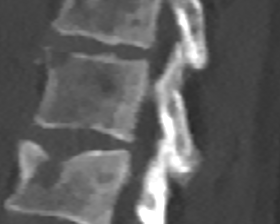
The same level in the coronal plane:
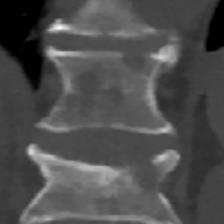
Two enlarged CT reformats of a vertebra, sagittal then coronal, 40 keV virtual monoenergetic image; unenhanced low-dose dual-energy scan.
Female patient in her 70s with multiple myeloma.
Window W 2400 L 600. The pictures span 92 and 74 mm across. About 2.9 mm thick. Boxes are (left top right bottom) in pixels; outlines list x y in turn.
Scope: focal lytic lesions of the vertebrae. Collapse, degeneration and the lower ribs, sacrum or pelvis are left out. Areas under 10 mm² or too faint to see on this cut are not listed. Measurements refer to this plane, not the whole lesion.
Region: thoracic and lumbar spine.
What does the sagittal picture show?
- Partly shown osteolytic lesion, at (74 0 88 16).
- 6 x 4 mm osteolytic lesion, at (51 52 68 64).
- 6 x 4 mm osteolytic lesion, at (99 76 113 93).
- 11 x 8 mm osteolytic lesion, at (31 160 62 187).
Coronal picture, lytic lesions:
20 x 15 mm osteolytic lesion, outline (84 71 96 73 101 91 112 85 116 86 122 94 119 106 115 106 103 93 93 96 93 109 85 116 80 114 77 107 67 106 64 103 66 96 80 94 79 75).
7 x 4 mm osteolytic lesion, at (124 57 143 68).
11 x 8 mm osteolytic lesion, at (134 162 158 194).
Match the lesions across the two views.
Sagittal (51 52 68 64) matches coronal (124 57 143 68); AP 6 mm, transverse 6 mm, craniocaudal 4 mm.
The lesion at (31 160 62 187) (sagittal) is the one at (134 162 158 194) (coronal): 10 mm front to back, 8 mm side to side, 11 mm tall.